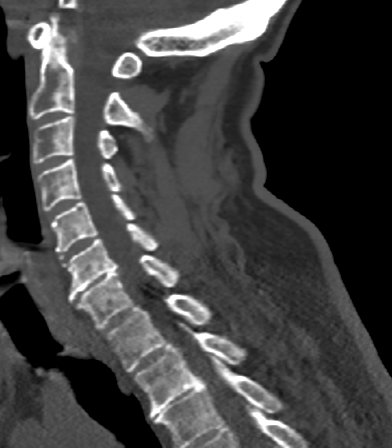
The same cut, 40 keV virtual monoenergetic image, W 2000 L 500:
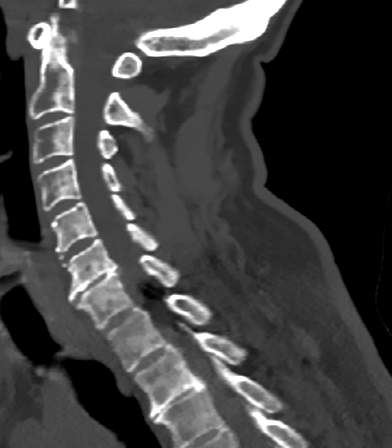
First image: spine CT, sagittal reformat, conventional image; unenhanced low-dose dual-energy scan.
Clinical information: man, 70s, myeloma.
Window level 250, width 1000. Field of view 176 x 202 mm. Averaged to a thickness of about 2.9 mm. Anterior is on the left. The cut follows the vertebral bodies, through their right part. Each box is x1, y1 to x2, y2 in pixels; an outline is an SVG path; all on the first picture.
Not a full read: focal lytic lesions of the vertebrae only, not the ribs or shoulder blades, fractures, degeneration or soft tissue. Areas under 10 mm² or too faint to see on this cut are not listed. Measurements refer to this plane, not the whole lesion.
Vertebrae in view: C1 to T4.
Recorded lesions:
Lytic lesion, 20 mm, outline M47 73H56V86L50 95L52 105L36 111L35 106L44 91Z. Lytic lesion, 13 mm, at x1=38 y1=127 x2=52 y2=155. Lytic lesion, 5 mm, at x1=46 y1=193 x2=54 y2=203.
Total: three lytic lesions. The largest measures 20 mm.